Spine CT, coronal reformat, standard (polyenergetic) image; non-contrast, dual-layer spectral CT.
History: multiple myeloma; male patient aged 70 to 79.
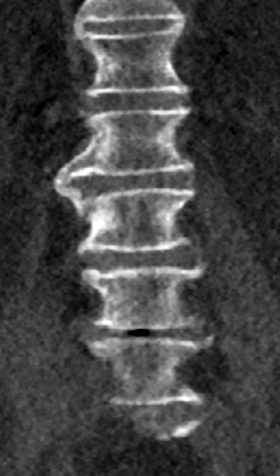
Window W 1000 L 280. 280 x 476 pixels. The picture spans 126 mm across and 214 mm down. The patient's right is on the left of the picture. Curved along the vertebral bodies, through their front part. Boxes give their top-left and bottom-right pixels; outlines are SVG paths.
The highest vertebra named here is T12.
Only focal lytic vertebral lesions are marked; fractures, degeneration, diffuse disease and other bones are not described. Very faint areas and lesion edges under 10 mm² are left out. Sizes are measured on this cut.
The image shows T12 to L5.
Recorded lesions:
| Label | Size on this cut | Position |
|---|---|---|
| osteolytic lesion | 0.4 x 0.3 cm | x1=143 y1=73 x2=149 y2=81 |
| osteolytic lesion | 0.7 x 0.5 cm | x1=149 y1=280 x2=163 y2=290 |